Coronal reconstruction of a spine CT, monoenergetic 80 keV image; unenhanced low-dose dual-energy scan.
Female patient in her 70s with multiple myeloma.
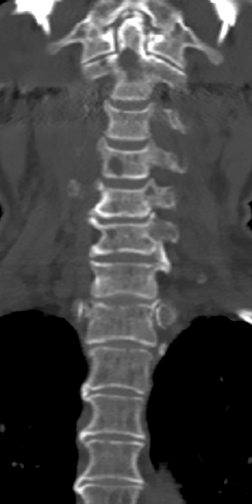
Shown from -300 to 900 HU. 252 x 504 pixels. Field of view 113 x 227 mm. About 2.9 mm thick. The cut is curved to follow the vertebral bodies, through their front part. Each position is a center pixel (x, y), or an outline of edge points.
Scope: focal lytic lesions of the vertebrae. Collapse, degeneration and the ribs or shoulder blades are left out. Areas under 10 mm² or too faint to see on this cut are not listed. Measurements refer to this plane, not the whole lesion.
Vertebrae in view: C1 to T5.
Recorded lesions:
1.4 x 0.9 cm focal osteolytic lesion, at center (129, 64). Focal osteolytic lesion, 0.8 x 0.6 cm, at center (116, 165). 0.4 x 0.4 cm focal osteolytic lesion, at center (111, 234). 0.8 x 0.5 cm focal osteolytic lesion, at center (101, 374). 0.6 x 0.4 cm focal osteolytic lesion, at center (129, 375). Focal osteolytic lesion, 0.5 x 0.4 cm, at center (130, 421). Focal osteolytic lesion, 0.9 x 0.6 cm, at center (122, 468). Partly visible focal osteolytic lesion, seen as 2 separate areas, center (125, 497) and center (112, 498).
Total: eight focal osteolytic lesions.